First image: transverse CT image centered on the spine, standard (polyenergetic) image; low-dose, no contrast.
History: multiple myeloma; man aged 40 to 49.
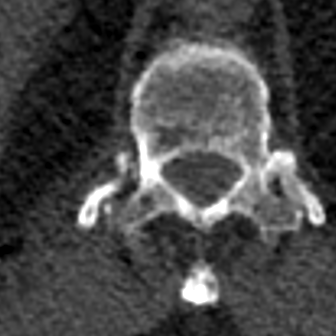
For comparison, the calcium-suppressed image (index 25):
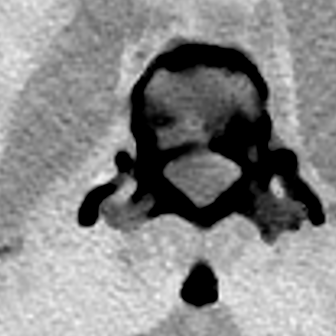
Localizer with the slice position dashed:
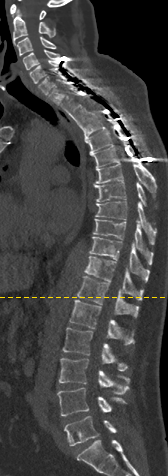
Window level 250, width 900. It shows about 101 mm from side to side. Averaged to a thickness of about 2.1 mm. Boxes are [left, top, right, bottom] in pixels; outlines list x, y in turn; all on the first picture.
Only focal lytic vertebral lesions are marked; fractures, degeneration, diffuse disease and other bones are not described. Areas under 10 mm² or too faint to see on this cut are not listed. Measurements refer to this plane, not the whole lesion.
The slice cuts parts of T11 and T12.
Recorded lesions:
[{"label": "focal osteolytic lesion", "size": "12 mm", "location": "[157, 124, 194, 148]", "density": "about 40 HU inside"}]